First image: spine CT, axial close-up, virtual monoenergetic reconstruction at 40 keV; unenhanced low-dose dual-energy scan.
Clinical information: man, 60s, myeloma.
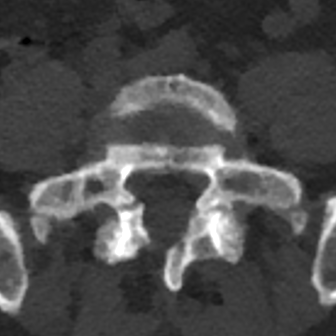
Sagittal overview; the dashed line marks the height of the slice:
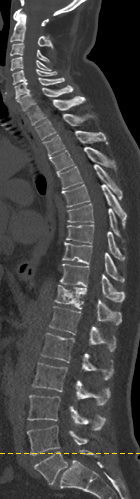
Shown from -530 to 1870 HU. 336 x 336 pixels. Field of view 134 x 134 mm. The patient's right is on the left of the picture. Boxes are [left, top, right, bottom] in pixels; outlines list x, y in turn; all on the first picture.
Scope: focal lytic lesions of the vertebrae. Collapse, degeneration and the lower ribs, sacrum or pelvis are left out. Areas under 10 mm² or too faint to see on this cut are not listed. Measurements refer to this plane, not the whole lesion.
The slice cuts parts of L4 and L5.
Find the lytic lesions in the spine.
No lytic lesion was outlined on this cut.